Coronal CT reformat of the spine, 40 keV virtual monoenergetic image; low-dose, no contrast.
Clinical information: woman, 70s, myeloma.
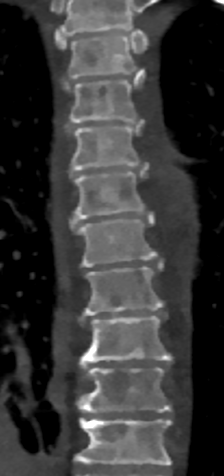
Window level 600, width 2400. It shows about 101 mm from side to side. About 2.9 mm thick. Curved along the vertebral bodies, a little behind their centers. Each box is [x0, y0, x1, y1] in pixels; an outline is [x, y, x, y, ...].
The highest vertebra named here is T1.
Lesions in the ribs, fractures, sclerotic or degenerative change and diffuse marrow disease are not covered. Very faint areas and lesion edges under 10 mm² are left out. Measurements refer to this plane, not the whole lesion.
Vertebrae in view: T1 to T10.
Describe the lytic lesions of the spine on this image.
Focal lytic lesion, 6 x 4 mm, at [85, 55, 94, 65]. Focal lytic lesion, 8 x 5 mm, seen as 2 separate areas, of which the first was measured, [81, 88, 94, 100] and [98, 85, 106, 98]. 11 x 7 mm focal lytic lesion, at [86, 191, 106, 205]. 7 x 5 mm focal lytic lesion, at [119, 186, 131, 198]. Focal lytic lesion, 6 x 5 mm, at [110, 295, 120, 305]. 10 x 7 mm focal lytic lesion, at [99, 333, 118, 348]. 15 x 12 mm focal lytic lesion, at [103, 369, 129, 401]. Focal lytic lesion, 9 x 7 mm, at [141, 425, 159, 439].
In all, eight focal lytic lesions on this image. The largest measures 15 x 12 mm.